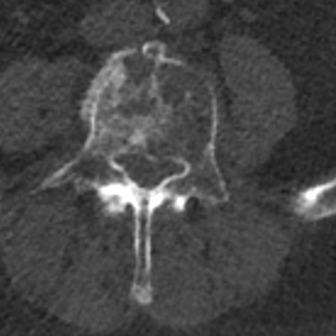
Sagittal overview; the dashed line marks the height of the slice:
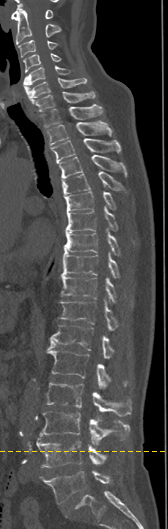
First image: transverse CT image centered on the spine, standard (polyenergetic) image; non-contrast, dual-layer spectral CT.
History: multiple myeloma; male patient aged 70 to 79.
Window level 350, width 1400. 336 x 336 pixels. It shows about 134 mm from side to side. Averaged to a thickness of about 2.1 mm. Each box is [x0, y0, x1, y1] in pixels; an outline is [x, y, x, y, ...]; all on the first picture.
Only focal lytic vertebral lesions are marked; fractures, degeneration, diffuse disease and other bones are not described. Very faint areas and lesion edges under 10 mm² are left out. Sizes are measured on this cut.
This is L4.
L4 lies at [41, 41, 228, 304].
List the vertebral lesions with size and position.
| Finding | Size | Location |
|---|---|---|
| lytic lesion | 1.4 x 0.8 cm, about -20 HU inside | outline [86, 158, 102, 161, 105, 164, 105, 169, 102, 172, 96, 171, 90, 177, 83, 177, 73, 172, 72, 167] |
| lytic lesion | 1.3 x 1.1 cm, about 40 HU inside | outline [135, 53, 152, 62, 152, 71, 139, 84, 129, 77, 128, 68, 124, 64, 124, 59] |
| lytic lesion | 1.3 x 0.7 cm, about 40 HU inside | outline [142, 95, 147, 100, 154, 101, 154, 106, 149, 113, 124, 113, 124, 108, 129, 107, 132, 102, 137, 102] |
| lytic lesion | 2.8 x 1.7 cm, about 30 HU inside | in 2 parts (size of the first), outline [195, 115, 207, 117, 210, 120, 208, 139, 203, 145, 199, 160, 190, 162, 181, 153, 158, 157, 147, 151, 148, 142, 164, 140, 173, 127, 179, 126, 186, 119, 193, 119] and outline [165, 64, 181, 66, 199, 74, 205, 80, 210, 103, 200, 108, 192, 98, 191, 92, 187, 90, 177, 105, 167, 104, 160, 93, 160, 86, 164, 81, 158, 78, 160, 67] |